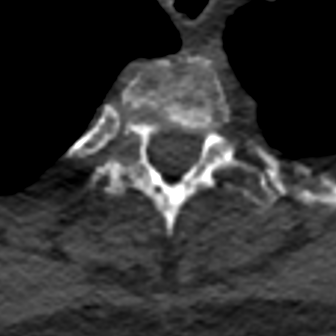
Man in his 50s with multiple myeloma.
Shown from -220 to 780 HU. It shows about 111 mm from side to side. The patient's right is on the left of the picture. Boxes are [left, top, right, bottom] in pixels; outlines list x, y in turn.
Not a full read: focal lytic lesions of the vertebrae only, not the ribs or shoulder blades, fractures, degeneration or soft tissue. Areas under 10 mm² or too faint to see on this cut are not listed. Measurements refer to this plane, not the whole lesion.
Spine CT, axial close-up, conventional reconstruction; low-dose technique without contrast.
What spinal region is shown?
Region: thoracic spine.
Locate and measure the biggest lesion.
19 by 9 mm focal osteolytic lesion, in 3 parts (size of the first), outline [201, 45, 217, 45, 227, 51, 228, 67, 237, 79, 237, 84, 233, 88, 228, 91, 223, 90, 212, 59, 191, 52, 192, 48], outline [179, 52, 180, 56, 176, 59, 156, 59, 152, 65, 148, 65, 143, 71, 138, 71, 125, 83, 120, 79, 120, 69, 136, 57, 165, 57] and [143, 78, 157, 89].
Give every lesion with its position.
19 by 9 mm focal osteolytic lesion, in 3 parts (size of the first), outline [201, 45, 217, 45, 227, 51, 228, 67, 237, 79, 237, 84, 233, 88, 228, 91, 223, 90, 212, 59, 191, 52, 192, 48], outline [179, 52, 180, 56, 176, 59, 156, 59, 152, 65, 148, 65, 143, 71, 138, 71, 125, 83, 120, 79, 120, 69, 136, 57, 165, 57] and [143, 78, 157, 89].
9 by 8 mm focal osteolytic lesion, at [114, 134, 139, 157].